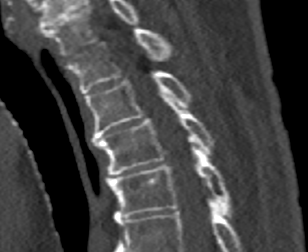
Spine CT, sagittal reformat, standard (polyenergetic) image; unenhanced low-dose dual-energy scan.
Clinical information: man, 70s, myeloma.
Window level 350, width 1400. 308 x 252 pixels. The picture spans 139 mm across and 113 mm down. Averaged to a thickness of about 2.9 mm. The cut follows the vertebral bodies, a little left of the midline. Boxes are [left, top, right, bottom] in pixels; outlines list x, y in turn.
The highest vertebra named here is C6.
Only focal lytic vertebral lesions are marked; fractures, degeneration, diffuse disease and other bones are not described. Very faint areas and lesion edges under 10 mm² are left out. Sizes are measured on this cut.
Vertebrae in view: C6 to T5.
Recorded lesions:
Focal osteolytic lesion, 9 x 4 mm, at [121, 88, 129, 107].
Total: one focal osteolytic lesion.